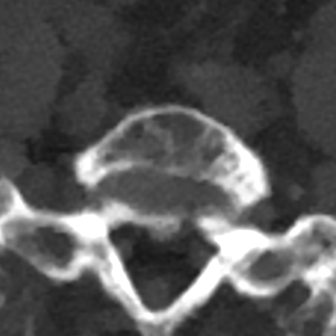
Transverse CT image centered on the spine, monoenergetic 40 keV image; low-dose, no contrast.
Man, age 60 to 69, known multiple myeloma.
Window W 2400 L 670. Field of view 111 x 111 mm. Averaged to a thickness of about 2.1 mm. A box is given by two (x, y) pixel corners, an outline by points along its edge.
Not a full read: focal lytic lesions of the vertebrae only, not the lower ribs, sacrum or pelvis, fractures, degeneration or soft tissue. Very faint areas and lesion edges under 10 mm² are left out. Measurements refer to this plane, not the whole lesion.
Lumbar spine.
The slice passes through L5.
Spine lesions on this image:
16 by 8 mm focal osteolytic lesion, seen as 3 separate areas, of which the first was measured, (154, 114)-(201, 140), (203, 147)-(220, 161) and (129, 123)-(143, 137).
Total: one focal osteolytic lesion.